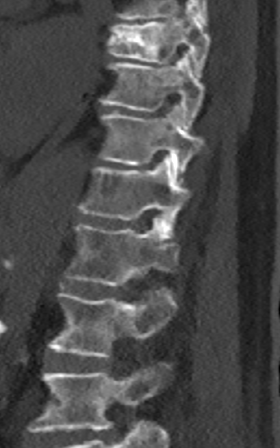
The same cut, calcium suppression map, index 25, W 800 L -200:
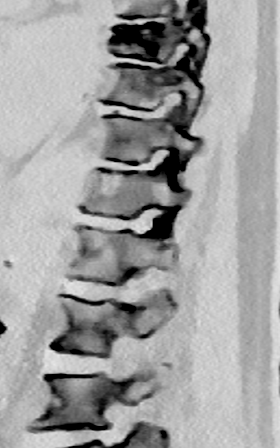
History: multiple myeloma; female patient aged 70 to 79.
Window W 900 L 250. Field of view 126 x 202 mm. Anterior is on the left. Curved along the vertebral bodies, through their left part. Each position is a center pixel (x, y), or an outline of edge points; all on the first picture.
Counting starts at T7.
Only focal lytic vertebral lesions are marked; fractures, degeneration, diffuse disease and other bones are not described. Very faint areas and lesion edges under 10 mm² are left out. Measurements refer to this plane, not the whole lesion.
First image: sagittal CT reformat of the spine, virtual monoenergetic reconstruction at 80 keV; unenhanced low-dose dual-energy scan.
Vertebrae in view: T7 to L3.
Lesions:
| Label | Size on this cut | Position |
|---|---|---|
| lytic lesion | 5 x 3 mm | center (163, 53) |
| lytic lesion | 6 x 3 mm | center (193, 35) |
| lytic lesion | 9 x 8 mm | center (109, 185) |
| lytic lesion | 11 x 8 mm | center (160, 192) |
| lytic lesion | 6 x 4 mm | center (99, 240) |